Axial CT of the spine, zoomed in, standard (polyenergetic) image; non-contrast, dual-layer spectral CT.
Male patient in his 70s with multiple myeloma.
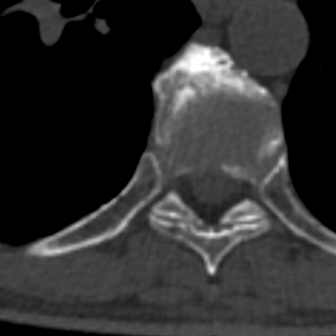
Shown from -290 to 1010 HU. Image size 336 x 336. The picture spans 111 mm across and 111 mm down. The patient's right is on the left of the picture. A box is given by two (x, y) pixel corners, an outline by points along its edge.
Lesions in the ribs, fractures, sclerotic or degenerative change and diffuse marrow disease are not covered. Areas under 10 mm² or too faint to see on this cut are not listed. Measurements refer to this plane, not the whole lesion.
Thoracic spine.
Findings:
No focal lytic lesion is marked on this image.